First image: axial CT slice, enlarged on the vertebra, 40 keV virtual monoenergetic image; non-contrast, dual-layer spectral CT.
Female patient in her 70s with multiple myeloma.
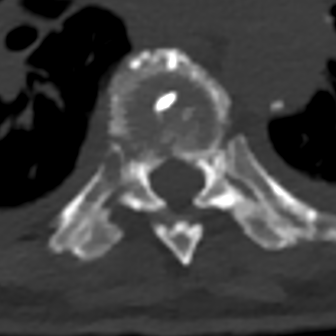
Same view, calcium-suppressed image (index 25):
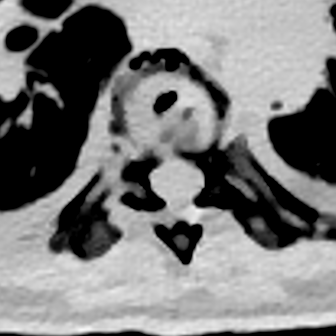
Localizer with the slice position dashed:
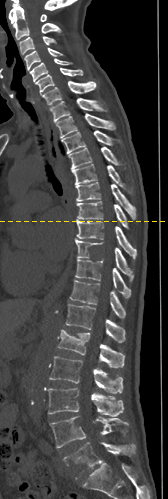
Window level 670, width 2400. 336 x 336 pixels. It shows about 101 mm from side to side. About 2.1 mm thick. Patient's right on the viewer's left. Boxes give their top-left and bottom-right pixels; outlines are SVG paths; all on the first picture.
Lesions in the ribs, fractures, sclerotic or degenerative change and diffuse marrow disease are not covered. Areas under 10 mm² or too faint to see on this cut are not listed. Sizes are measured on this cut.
The slice cuts parts of T7 and T8.
Vertebra: x1=72 y1=49 x2=288 y2=258.
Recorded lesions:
No lytic lesion was outlined on this cut.